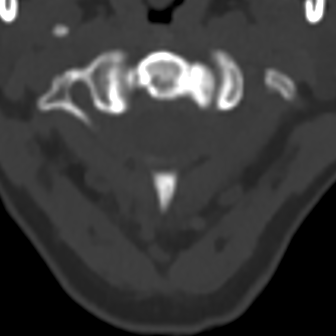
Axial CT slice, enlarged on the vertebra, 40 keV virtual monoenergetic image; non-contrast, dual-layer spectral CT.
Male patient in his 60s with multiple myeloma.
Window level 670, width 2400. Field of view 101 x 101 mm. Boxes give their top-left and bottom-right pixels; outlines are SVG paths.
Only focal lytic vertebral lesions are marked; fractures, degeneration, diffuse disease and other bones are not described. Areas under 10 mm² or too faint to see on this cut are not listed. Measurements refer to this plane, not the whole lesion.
The slice cuts parts of C1 and C2.
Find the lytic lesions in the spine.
No focal lytic lesion is marked on this image.